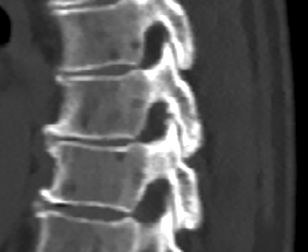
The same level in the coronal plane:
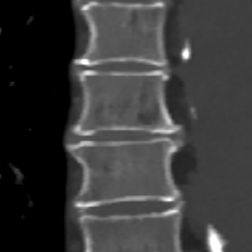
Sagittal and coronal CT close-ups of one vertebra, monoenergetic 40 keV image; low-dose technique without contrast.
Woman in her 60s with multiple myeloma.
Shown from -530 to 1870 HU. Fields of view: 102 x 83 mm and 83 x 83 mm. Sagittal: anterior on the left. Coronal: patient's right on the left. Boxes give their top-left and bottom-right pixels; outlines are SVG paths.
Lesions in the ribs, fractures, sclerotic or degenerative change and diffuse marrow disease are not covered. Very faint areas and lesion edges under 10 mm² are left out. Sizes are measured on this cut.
Thoracic spine.
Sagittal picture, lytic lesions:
Focal lytic lesion, 10 by 5 mm, outline M86 97L97 98V106L89 113L86 125L83 126L81 110Z. Focal lytic lesion, 6 by 4 mm, at x1=106 y1=110 x2=120 y2=126.
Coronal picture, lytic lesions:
10 by 6 mm focal lytic lesion, outline M153 96L156 97L159 105L156 119L148 124L139 121L137 115L141 110L152 109Z.
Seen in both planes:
Sagittal x1=81 y1=97 x2=97 y2=126 matches coronal x1=137 y1=96 x2=159 y2=124; AP 5 mm, transverse 7 mm, craniocaudal 10 mm.